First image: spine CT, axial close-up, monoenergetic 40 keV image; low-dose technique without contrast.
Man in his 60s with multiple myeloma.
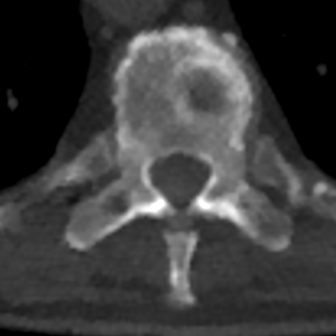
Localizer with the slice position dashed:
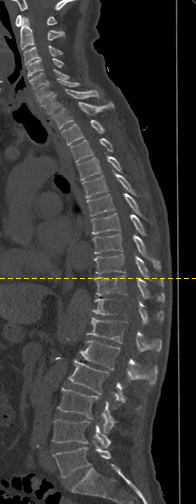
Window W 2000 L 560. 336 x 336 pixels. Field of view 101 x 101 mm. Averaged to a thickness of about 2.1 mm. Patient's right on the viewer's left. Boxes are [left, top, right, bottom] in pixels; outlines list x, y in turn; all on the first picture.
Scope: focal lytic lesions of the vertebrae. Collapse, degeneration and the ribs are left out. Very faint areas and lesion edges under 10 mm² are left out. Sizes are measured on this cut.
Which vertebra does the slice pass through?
The slice cuts parts of T9 and T10.
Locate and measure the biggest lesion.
5 by 4 mm lytic lesion, at [112, 196, 126, 211].